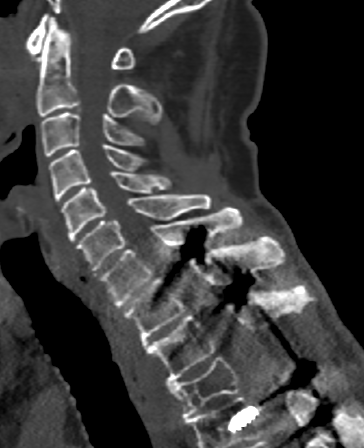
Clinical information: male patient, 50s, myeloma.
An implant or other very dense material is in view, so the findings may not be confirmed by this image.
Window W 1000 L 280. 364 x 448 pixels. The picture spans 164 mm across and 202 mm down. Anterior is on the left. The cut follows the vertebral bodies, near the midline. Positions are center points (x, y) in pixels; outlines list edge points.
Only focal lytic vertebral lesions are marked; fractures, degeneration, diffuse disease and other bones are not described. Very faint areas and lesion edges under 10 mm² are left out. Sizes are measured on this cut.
Sagittal CT reformat of the spine, standard (polyenergetic) image; non-contrast, dual-layer spectral CT.
Levels shown: C1 to T5.
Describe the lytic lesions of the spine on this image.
[{"label": "osteolytic lesion", "size": "0.5 x 0.3 cm", "location": "center (88, 203)"},
{"label": "osteolytic lesion", "size": "0.5 x 0.3 cm", "location": "center (110, 232)"},
{"label": "osteolytic lesion", "size": "1.6 x 1.2 cm", "location": "center (214, 381)"}]